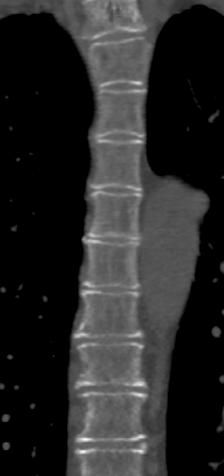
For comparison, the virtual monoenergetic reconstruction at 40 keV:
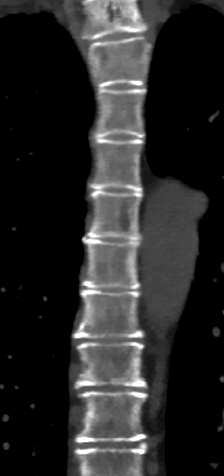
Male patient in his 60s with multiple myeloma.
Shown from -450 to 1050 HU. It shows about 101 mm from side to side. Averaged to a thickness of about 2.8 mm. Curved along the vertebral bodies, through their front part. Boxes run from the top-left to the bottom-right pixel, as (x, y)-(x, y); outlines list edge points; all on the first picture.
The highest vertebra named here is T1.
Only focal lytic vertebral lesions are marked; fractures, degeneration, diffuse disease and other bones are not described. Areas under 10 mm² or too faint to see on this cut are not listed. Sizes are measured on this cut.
First image: coronal reconstruction of a spine CT, standard (polyenergetic) image; low-dose, no contrast.
The image shows T1 to T10.
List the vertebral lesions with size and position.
- Focal lytic lesion, 6 x 2 mm, at (107, 7)-(113, 20).
- Focal lytic lesion, 11 x 5 mm, at (118, 206)-(129, 230); about 50 HU inside.